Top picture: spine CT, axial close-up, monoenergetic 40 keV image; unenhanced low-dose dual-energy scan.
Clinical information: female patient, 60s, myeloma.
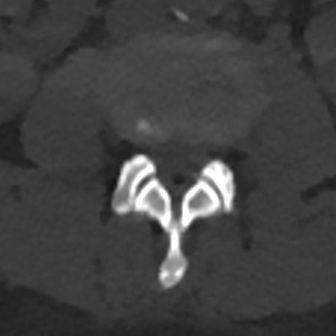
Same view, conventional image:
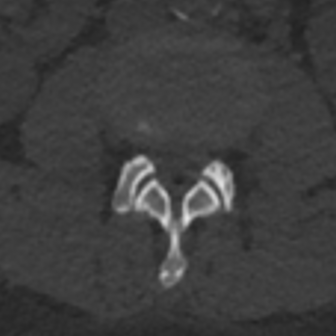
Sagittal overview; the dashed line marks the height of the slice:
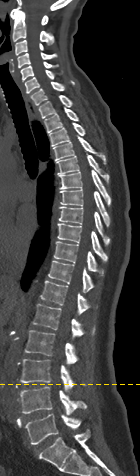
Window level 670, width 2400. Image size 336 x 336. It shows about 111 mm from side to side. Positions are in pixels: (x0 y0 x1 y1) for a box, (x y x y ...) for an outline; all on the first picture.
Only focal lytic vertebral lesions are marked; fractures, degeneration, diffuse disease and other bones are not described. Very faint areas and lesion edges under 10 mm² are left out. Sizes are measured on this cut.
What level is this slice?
The slice cuts parts of L3 and L4.
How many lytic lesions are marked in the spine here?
No lytic lesion is recorded on this cut.